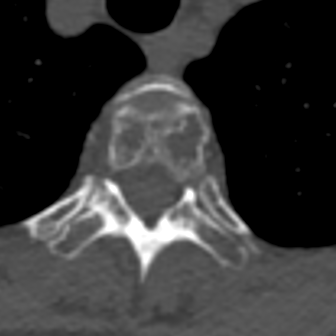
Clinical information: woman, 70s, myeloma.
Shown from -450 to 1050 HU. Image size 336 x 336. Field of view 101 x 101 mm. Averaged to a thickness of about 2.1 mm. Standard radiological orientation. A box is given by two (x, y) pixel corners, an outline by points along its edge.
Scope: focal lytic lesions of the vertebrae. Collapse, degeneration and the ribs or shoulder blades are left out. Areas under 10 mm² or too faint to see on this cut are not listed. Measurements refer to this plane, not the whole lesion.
Transverse CT image centered on the spine, conventional image; low-dose, no contrast.
Thoracic spine.
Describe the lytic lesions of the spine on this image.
0.9 x 0.7 cm lytic lesion, at (118, 120)-(143, 148); attenuation near 20 HU.
1.4 x 1.0 cm lytic lesion, at (167, 115)-(202, 158); attenuation near 10 HU.